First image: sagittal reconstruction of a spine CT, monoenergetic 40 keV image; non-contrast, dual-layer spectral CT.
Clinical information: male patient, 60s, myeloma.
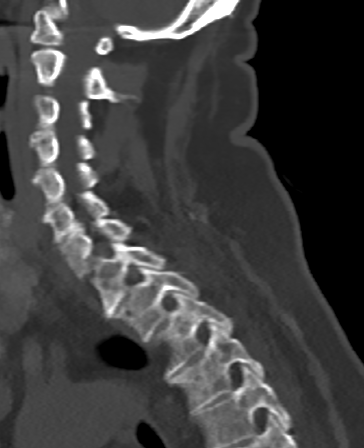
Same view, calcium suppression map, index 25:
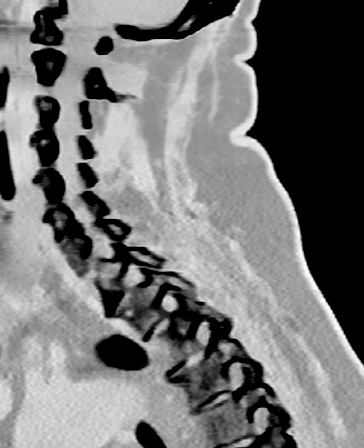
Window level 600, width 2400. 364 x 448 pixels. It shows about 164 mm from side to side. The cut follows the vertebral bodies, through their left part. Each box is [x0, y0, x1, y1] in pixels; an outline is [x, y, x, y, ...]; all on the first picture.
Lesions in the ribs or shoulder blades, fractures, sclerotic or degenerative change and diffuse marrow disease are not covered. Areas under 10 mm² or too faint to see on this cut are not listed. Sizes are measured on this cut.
The image shows C1 to T6.
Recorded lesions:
Osteolytic lesion, 7 x 4 mm, at [213, 378, 225, 391].
Summary: one osteolytic lesion.